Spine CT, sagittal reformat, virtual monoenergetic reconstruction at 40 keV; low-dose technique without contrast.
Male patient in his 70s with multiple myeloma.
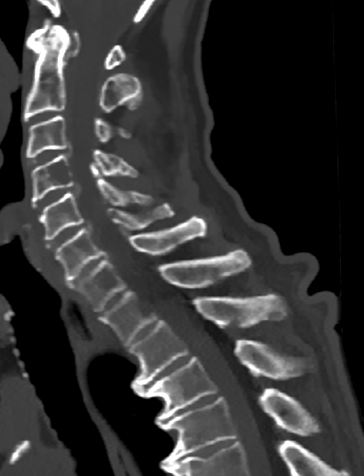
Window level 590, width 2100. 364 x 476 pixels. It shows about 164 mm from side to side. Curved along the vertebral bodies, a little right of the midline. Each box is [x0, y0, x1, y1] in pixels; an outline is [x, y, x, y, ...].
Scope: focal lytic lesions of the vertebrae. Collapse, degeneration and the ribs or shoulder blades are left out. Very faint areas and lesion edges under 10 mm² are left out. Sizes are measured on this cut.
The image shows C1 to T5.
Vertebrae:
C1: [27, 19, 124, 69]
C2: [25, 26, 141, 120]
C3: [27, 115, 127, 156]
C4: [32, 151, 136, 204]
C5: [39, 178, 149, 240]
C6: [56, 203, 172, 283]
C7: [71, 216, 206, 310]
T1: [100, 249, 250, 344]
T2: [130, 295, 285, 387]
T3: [136, 340, 308, 422]
T4: [161, 389, 317, 465]
T5: [163, 440, 348, 475]
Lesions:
Focal osteolytic lesion, 15 mm, outline [44, 72, 52, 72, 57, 78, 57, 84, 55, 86, 57, 101, 55, 103, 52, 102, 52, 94, 41, 87, 42, 82, 39, 79]. 11 mm focal osteolytic lesion, at [47, 162, 70, 183]. 6 mm focal osteolytic lesion, at [60, 204, 72, 213]. 7 mm focal osteolytic lesion, at [75, 239, 89, 251]. Focal osteolytic lesion, 10 mm, at [96, 270, 116, 288].
Summary: five focal osteolytic lesions. Largest: 15 mm.